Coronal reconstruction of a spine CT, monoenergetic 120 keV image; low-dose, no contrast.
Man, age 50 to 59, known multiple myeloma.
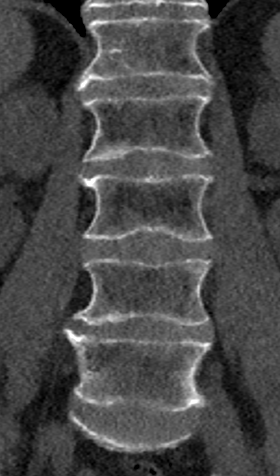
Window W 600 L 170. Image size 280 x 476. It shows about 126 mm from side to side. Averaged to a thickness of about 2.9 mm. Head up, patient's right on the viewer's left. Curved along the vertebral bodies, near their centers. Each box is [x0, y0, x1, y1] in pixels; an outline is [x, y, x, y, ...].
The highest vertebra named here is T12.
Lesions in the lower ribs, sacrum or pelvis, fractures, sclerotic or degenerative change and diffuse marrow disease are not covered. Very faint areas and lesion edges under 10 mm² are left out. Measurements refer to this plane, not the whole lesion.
Vertebrae in view: T12 to L5.
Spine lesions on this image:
10 x 7 mm osteolytic lesion, seen as 2 separate areas, of which the first was measured, [171, 58, 192, 72] and [166, 43, 177, 52]. Osteolytic lesion, 12 x 8 mm, at [106, 184, 129, 209]. Osteolytic lesion, 6 x 3 mm, at [178, 199, 190, 205].
In all, three osteolytic lesions on this image. The largest measures 12 x 8 mm.